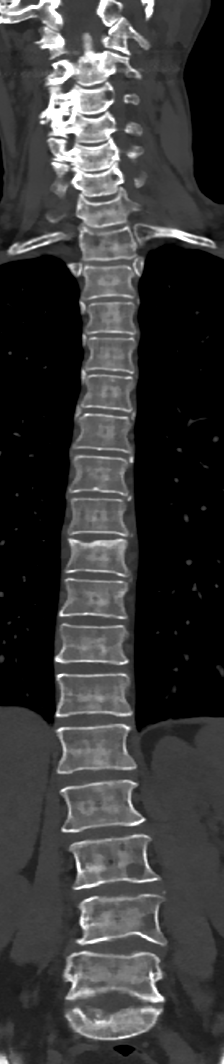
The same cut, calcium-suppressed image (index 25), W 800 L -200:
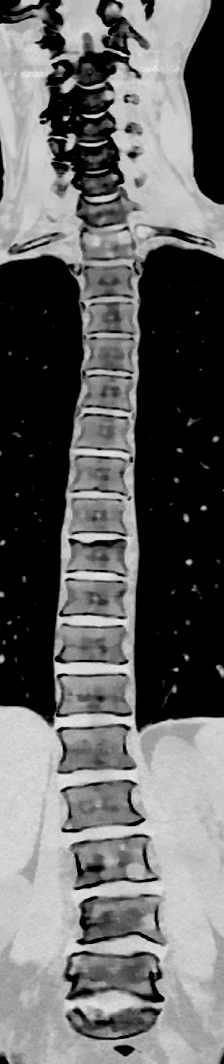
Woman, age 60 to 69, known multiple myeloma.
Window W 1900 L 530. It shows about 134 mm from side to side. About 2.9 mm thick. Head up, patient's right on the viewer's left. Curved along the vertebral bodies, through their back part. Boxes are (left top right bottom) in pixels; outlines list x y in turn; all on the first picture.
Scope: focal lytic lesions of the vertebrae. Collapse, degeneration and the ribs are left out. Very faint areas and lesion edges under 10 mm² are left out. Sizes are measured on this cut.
Top picture: coronal CT reformat of the spine, monoenergetic 40 keV image; unenhanced low-dose dual-energy scan.
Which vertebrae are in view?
Levels shown: C1 to L5.
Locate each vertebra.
C1: (36 18 148 58)
C2: (45 44 140 85)
C3: (40 82 138 118)
C4: (40 110 141 143)
C5: (47 138 142 170)
C6: (52 163 145 196)
C7: (47 188 138 227)
T1: (79 227 137 260)
T2: (82 266 135 299)
T3: (86 302 135 333)
T4: (86 337 135 372)
T5: (82 375 132 411)
T6: (74 413 130 451)
T7: (69 456 127 495)
T8: (68 498 127 535)
T9: (66 539 128 575)
T10: (60 579 127 618)
T11: (55 624 127 664)
T12: (55 674 132 716)
L1: (56 723 136 773)
L2: (61 780 144 831)
L3: (69 834 159 888)
L4: (78 894 166 944)
L5: (63 952 163 1001)
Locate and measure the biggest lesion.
Lytic lesion, 1.8 x 1.1 cm, at (126 849 143 878).
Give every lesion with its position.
Lytic lesion, 0.6 x 0.5 cm, at (105 91 112 99).
Lytic lesion, 0.4 x 0.3 cm, at (112 174 117 179).
Lytic lesion, 0.8 x 0.3 cm, at (121 198 130 207).
Lytic lesion, 0.7 x 0.6 cm, at (89 235 100 246).
Lytic lesion, 0.9 x 0.7 cm, at (117 231 130 242).
Lytic lesion, 1.8 x 1.1 cm, at (126 849 143 878).
Lytic lesion, 1.1 x 0.7 cm, at (143 914 155 931).